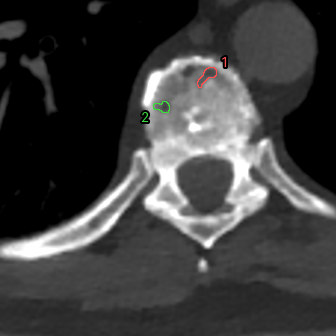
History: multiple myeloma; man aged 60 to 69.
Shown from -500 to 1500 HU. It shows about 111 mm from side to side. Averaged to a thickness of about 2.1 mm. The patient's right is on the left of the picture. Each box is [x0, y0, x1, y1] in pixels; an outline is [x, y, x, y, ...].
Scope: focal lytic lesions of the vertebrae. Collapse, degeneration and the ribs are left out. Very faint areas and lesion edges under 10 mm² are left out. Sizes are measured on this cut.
Spine CT, axial close-up, virtual monoenergetic reconstruction at 40 keV; non-contrast, dual-layer spectral CT.
The slice lies in the thoracic spine.
The vertebra's cross-section is at [142, 56, 265, 209].
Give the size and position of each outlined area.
1. 8 x 3 mm osteolytic lesion, at [198, 68, 215, 86].
2. 5 x 3 mm osteolytic lesion, at [154, 102, 168, 111].